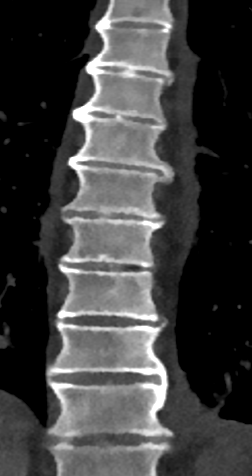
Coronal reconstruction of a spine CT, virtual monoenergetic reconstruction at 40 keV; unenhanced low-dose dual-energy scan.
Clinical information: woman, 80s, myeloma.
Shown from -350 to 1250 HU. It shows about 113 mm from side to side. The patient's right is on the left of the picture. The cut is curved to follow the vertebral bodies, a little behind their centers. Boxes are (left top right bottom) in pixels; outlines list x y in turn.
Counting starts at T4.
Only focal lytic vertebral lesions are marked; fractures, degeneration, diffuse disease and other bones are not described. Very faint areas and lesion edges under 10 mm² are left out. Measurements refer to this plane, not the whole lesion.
Vertebrae in view: T4 to L1.
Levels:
T4: (100 0 173 27)
T5: (90 24 169 74)
T6: (75 66 163 121)
T7: (69 114 167 170)
T8: (68 166 161 216)
T9: (63 217 159 266)
T10: (59 267 157 319)
T11: (50 323 165 381)
T12: (50 382 171 435)
L1: (51 444 168 475)
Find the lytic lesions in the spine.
No lytic lesion was outlined on this cut.